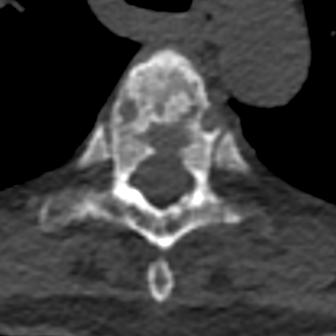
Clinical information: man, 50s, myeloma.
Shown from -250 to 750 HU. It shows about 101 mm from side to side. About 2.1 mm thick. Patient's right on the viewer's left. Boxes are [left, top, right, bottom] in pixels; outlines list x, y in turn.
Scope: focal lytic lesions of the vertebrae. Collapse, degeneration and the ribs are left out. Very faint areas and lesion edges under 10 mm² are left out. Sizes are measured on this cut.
Spine CT, axial close-up, conventional image; low-dose, no contrast.
Region: thoracic spine.
Vertebra: [41, 53, 257, 248].
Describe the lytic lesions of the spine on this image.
- 6 x 5 mm osteolytic lesion, at [119, 102, 138, 121].
- 16 x 10 mm osteolytic lesion, at [139, 122, 190, 157].
- 7 x 5 mm osteolytic lesion, at [201, 109, 216, 131].